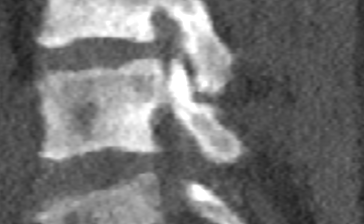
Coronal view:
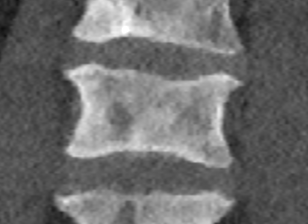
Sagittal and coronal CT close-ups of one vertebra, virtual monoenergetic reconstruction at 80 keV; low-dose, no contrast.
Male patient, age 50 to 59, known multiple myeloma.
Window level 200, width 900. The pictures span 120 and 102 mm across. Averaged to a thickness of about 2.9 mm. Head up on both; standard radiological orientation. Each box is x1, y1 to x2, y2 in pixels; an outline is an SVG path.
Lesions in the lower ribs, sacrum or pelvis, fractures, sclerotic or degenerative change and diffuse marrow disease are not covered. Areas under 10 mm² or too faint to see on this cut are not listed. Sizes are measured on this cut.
Lumbar spine.
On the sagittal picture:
| Finding | Size | Location |
|---|---|---|
| focal lytic lesion | 13 x 7 mm | x1=76 y1=101 x2=97 y2=140 |
| focal lytic lesion | partly visible | x1=65 y1=212 x2=79 y2=223 |
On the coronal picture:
| Label | Size on this cut | Position |
|---|---|---|
| focal lytic lesion | 11 x 4 mm | x1=208 y1=11 x2=222 y2=43 |
| focal lytic lesion | 13 x 7 mm | x1=111 y1=102 x2=133 y2=140 |
| focal lytic lesion | partly visible | x1=116 y1=201 x2=133 y2=223 |
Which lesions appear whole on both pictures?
The lesion at x1=76 y1=101 x2=97 y2=140 (sagittal) is the one at x1=111 y1=102 x2=133 y2=140 (coronal): 7 mm front to back, 7 mm side to side, 13 mm tall.